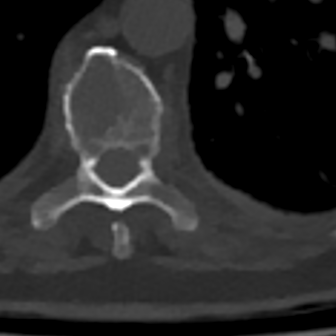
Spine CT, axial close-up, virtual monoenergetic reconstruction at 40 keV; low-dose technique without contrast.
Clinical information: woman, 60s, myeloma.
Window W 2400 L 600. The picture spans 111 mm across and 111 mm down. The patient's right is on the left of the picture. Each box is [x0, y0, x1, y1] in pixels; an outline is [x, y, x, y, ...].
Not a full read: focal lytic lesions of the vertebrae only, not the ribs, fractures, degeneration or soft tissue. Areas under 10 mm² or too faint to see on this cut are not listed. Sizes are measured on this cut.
Thoracic spine.
The vertebra's cross-section is at [31, 47, 197, 229].
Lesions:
3.3 x 1.8 cm osteolytic lesion, outline [96, 55, 110, 62, 127, 105, 112, 126, 100, 136, 89, 139, 99, 148, 94, 155, 83, 145, 83, 137, 74, 124, 71, 95]. Osteolytic lesion, 0.5 x 0.4 cm, at [134, 144, 148, 155].
Summary: two osteolytic lesions. The largest measures 3.3 x 1.8 cm.